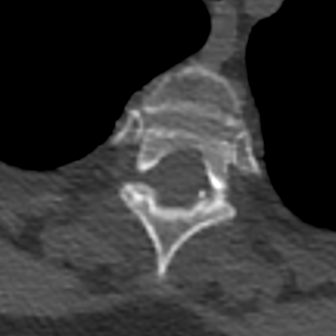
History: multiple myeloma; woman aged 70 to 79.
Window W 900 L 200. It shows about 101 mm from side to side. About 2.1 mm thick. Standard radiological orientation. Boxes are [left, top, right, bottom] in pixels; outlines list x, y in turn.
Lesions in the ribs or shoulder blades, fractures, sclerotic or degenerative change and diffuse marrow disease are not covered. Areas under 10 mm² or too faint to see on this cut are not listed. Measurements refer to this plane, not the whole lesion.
Spine CT, axial close-up, 80 keV virtual monoenergetic image; low-dose, no contrast.
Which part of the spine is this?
Region: thoracic spine.
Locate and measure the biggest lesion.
No lytic lesion was outlined on this cut.